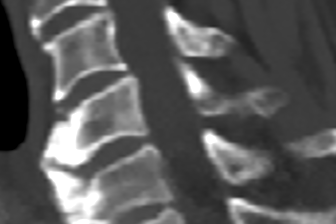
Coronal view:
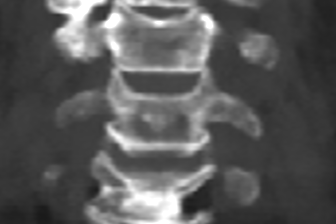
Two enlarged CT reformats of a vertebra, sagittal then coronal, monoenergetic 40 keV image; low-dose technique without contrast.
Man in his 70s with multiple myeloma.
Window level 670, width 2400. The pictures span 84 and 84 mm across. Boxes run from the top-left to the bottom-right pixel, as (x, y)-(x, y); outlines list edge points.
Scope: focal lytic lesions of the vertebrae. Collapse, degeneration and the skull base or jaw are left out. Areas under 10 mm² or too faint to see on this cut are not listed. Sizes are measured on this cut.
Cervical spine.
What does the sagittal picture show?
| Finding | Size | Location |
|---|---|---|
| focal osteolytic lesion | 6 x 4 mm | outline (106, 115) (110, 119) (109, 126) (101, 134) (92, 134) (88, 122) |
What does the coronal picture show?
| Label | Size on this cut | Position |
|---|---|---|
| focal osteolytic lesion | 14 x 6 mm | outline (179, 115) (188, 118) (188, 129) (178, 140) (165, 140) (160, 136) (149, 140) (131, 126) (131, 121) (138, 118) (159, 134) |
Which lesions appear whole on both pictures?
Sagittal (87, 115)-(110, 135) matches coronal (131, 115)-(188, 140); AP 6 mm, transverse 14 mm, craniocaudal 6 mm.